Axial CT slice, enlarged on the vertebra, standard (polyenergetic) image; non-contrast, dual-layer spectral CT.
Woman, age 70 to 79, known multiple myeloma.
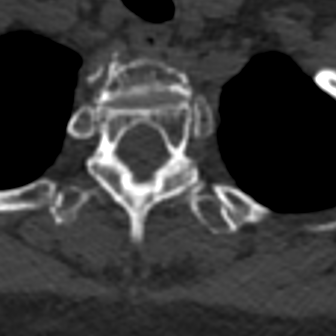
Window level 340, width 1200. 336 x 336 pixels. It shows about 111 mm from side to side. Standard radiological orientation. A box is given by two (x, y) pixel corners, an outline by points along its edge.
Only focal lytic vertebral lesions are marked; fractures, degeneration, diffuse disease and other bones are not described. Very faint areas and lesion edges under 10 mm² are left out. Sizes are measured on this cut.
Thoracic spine.
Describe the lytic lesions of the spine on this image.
5 x 3 mm focal osteolytic lesion, at (130, 68)-(145, 76). Focal osteolytic lesion, 9 x 7 mm, at (162, 116)-(184, 143).
Summary: two focal osteolytic lesions. Largest: 9 x 7 mm.